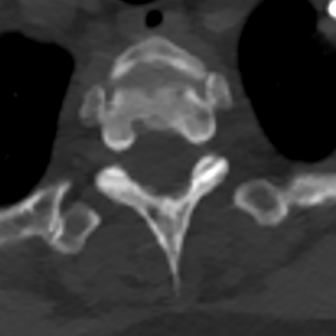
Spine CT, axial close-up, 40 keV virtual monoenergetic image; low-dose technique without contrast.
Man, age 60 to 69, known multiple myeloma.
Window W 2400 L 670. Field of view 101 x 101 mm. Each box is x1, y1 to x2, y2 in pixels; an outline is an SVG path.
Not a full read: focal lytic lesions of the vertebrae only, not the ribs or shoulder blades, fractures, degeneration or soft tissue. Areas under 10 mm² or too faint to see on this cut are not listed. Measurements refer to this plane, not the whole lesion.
Thoracic spine.
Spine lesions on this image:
Focal lytic lesion, 5 mm, at x1=131 y1=119 x2=146 y2=133.
Total: one focal lytic lesion.